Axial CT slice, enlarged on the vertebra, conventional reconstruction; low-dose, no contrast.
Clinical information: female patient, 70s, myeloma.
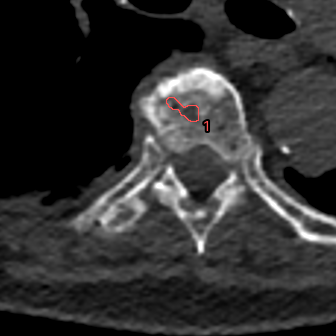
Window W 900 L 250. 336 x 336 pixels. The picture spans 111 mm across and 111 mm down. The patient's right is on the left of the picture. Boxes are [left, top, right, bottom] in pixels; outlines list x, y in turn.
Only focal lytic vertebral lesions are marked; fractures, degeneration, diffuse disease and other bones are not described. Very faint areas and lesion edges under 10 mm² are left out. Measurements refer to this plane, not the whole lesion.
The slice lies in the thoracic spine.
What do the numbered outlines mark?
1. 12 x 5 mm focal osteolytic lesion, outline [169, 98, 173, 98, 183, 108, 195, 106, 197, 119, 191, 120, 178, 108, 170, 106, 167, 102].